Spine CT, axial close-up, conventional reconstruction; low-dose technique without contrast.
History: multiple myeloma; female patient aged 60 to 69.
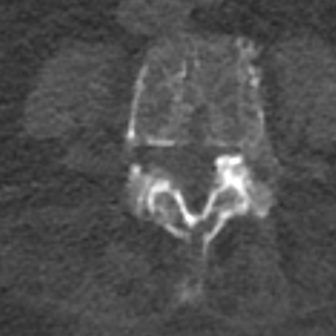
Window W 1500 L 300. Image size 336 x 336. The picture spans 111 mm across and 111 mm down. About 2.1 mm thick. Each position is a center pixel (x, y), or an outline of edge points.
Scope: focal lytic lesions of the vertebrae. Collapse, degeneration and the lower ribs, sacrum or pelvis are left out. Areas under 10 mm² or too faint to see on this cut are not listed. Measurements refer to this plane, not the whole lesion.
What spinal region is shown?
The slice lies in the lumbar spine.
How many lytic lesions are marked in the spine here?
Two focal osteolytic lesions.
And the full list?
Focal osteolytic lesion, 22 by 11 mm, at center (154, 101).
Focal osteolytic lesion, 16 by 9 mm, seen as 3 separate areas, of which the first was measured, center (220, 78), center (197, 123) and center (229, 108).